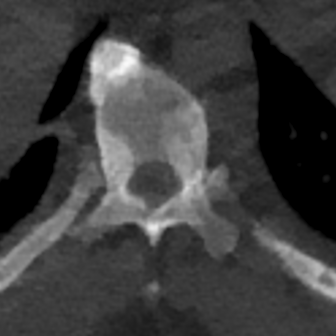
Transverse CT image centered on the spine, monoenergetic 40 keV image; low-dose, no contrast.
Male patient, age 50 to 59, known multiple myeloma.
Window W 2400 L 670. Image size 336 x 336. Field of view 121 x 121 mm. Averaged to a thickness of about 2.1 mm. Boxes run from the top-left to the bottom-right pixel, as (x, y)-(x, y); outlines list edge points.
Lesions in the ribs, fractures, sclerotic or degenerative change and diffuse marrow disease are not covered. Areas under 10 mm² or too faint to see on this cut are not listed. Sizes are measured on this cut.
The slice lies in the thoracic spine.
The vertebra's cross-section is at (75, 40)-(236, 290).
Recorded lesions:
No focal lytic lesion is marked on this image.